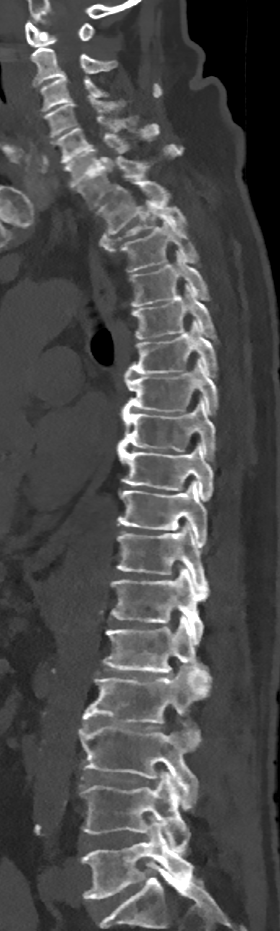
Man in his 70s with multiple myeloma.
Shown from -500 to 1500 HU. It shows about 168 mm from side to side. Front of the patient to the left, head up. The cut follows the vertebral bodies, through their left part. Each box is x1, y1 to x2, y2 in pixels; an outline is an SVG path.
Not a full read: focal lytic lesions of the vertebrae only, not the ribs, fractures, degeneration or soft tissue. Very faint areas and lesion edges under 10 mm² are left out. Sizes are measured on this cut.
Sagittal CT reformat of the spine, monoenergetic 40 keV image; low-dose technique without contrast.
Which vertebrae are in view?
Levels shown: C1 to L5.
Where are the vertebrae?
C1: x1=25 y1=22 x2=93 y2=46; C2: x1=30 y1=48 x2=117 y2=86; C3: x1=40 y1=76 x2=103 y2=110; C4: x1=45 y1=96 x2=125 y2=137; C5: x1=52 y1=115 x2=132 y2=163; C6: x1=64 y1=124 x2=158 y2=186; C7: x1=76 y1=144 x2=181 y2=207; T1: x1=99 y1=177 x2=168 y2=234; T2: x1=100 y1=201 x2=185 y2=250; T3: x1=121 y1=218 x2=197 y2=272; T4: x1=130 y1=253 x2=208 y2=306; T5: x1=133 y1=286 x2=215 y2=338; T6: x1=126 y1=321 x2=216 y2=376; T7: x1=125 y1=365 x2=218 y2=414; T8: x1=120 y1=400 x2=215 y2=458; T9: x1=118 y1=445 x2=213 y2=501; T10: x1=118 y1=481 x2=207 y2=547; T11: x1=117 y1=525 x2=207 y2=591; T12: x1=112 y1=568 x2=206 y2=644; L1: x1=103 y1=617 x2=210 y2=697; L2: x1=82 y1=666 x2=207 y2=723; L3: x1=79 y1=726 x2=198 y2=809; L4: x1=81 y1=772 x2=190 y2=851; L5: x1=82 y1=822 x2=192 y2=898
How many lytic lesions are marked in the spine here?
Four focal lytic lesions.
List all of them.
- Focal lytic lesion, 0.8 x 0.4 cm, at x1=144 y1=285 x2=150 y2=297.
- Focal lytic lesion, 1.2 x 1.0 cm, seen as 2 separate areas, of which the first was measured, x1=141 y1=419 x2=157 y2=438 and x1=167 y1=424 x2=172 y2=439.
- Focal lytic lesion, 0.5 x 0.5 cm, at x1=183 y1=545 x2=190 y2=552.
- Focal lytic lesion, 0.7 x 0.5 cm, at x1=175 y1=832 x2=182 y2=843.